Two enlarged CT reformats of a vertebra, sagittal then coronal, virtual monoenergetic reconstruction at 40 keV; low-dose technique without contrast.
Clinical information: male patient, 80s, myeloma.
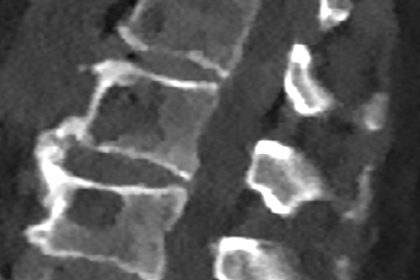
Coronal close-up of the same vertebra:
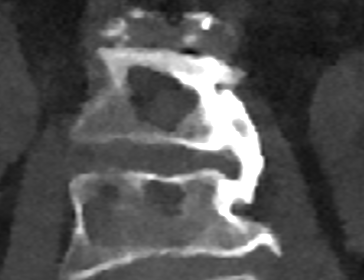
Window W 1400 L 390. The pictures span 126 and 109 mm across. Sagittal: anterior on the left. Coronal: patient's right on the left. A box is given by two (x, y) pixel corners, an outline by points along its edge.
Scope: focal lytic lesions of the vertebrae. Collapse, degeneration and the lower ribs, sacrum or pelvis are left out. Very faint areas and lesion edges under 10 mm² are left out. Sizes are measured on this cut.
Thoracic and lumbar spine.
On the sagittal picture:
- 0.5 x 0.3 cm focal lytic lesion, at (151, 13)-(163, 30).
- 2.6 x 1.6 cm focal lytic lesion, outline (152, 83) (160, 86) (163, 96) (163, 101) (157, 106) (156, 121) (129, 134) (120, 134) (115, 140) (97, 143) (90, 129) (99, 114) (99, 104) (112, 86) (127, 87) (143, 100).
- 1.7 x 1.2 cm focal lytic lesion, at (67, 189)-(121, 230).
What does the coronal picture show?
- 2.3 x 1.6 cm focal lytic lesion, outline (136, 67) (172, 76) (181, 88) (195, 93) (198, 102) (176, 124) (175, 130) (165, 131) (140, 120) (134, 113) (134, 107) (128, 100) (131, 95) (128, 71).
- 1.5 x 0.6 cm focal lytic lesion, outline (103, 184) (115, 186) (117, 195) (106, 204) (105, 209) (95, 212) (94, 225) (90, 227) (85, 222) (85, 204) (98, 196) (98, 190).
- 1.4 x 0.9 cm focal lytic lesion, at (144, 180)-(185, 215).
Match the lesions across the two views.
Sagittal (90, 83)-(163, 143) matches coronal (128, 67)-(198, 131); AP 22 mm, transverse 21 mm, craniocaudal 19 mm.
Sagittal (67, 189)-(121, 230) matches coronal (144, 180)-(185, 215); AP 16 mm, transverse 12 mm, craniocaudal 12 mm.